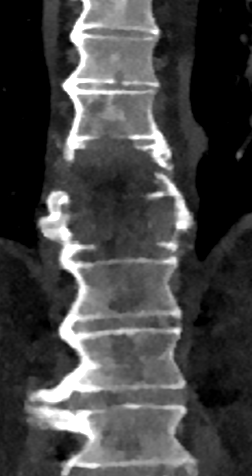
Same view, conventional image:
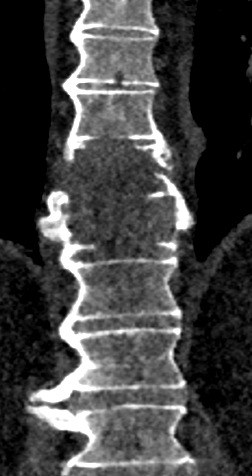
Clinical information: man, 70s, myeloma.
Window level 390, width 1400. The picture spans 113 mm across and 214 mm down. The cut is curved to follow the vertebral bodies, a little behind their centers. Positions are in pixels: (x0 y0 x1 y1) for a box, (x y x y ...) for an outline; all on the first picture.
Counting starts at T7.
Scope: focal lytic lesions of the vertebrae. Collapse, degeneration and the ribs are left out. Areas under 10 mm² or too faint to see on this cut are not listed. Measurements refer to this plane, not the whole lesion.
First image: coronal CT reformat of the spine, virtual monoenergetic reconstruction at 40 keV; low-dose technique without contrast.
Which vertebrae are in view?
Levels shown: T7 to L2.
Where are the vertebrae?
T7: (74 0 158 33); T8: (65 34 158 85); T9: (64 86 164 145); T10: (49 145 175 244); T11: (39 191 192 257); T12: (61 258 182 325); L1: (31 326 186 402); L2: (52 404 193 474)
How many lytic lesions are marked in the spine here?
Four focal osteolytic lesions.
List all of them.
- 5 x 3 mm focal osteolytic lesion, at (94 102 104 110).
- 52 x 43 mm focal osteolytic lesion, outline (131 148 147 153 160 167 153 174 160 188 146 192 145 199 171 196 174 209 150 218 140 230 143 239 127 228 127 240 123 233 108 244 72 239 68 224 83 214 69 209 76 181 68 172 74 151).
- 6 x 2 mm focal osteolytic lesion, at (109 264 121 268).
- 18 x 11 mm focal osteolytic lesion, at (109 284 142 312).